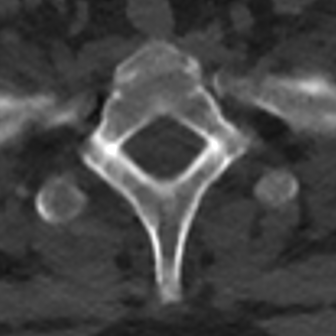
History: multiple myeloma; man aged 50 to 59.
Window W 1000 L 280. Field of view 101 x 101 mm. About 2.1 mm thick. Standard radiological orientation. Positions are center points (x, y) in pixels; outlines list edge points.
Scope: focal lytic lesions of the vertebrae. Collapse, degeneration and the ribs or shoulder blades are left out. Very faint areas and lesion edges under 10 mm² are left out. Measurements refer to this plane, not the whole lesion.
Axial CT of the spine, zoomed in, monoenergetic 80 keV image; unenhanced low-dose dual-energy scan.
The slice lies in the cervical and thoracic spine.
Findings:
| Label | Size on this cut | Position |
|---|---|---|
| osteolytic lesion | 28 by 14 mm | outline (163, 74) (167, 79) (177, 80) (183, 86) (187, 99) (200, 97) (203, 100) (205, 107) (196, 117) (183, 114) (181, 103) (177, 99) (173, 100) (170, 95) (150, 95) (148, 110) (136, 121) (114, 110) (114, 103) (126, 97) (128, 87) (134, 89) (151, 76) |